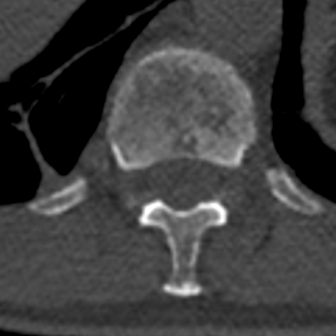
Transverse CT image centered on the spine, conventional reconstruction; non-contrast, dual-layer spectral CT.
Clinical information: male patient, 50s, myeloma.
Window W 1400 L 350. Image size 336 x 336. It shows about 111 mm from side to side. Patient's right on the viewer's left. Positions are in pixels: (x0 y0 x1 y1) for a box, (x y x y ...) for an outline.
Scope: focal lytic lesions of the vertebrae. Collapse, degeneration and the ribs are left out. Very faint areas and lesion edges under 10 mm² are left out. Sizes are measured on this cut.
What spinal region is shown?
Region: thoracic spine.
Vertebra: (106 46 256 297).
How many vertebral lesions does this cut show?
One lytic lesion.
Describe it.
- Lytic lesion, 13 by 9 mm, outline (219 100 222 100 233 111 233 115 225 126 221 127 218 132 206 126 199 126 196 120 199 114 208 111 216 116 220 112).